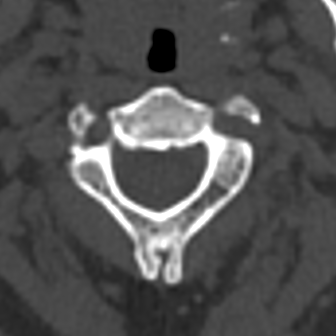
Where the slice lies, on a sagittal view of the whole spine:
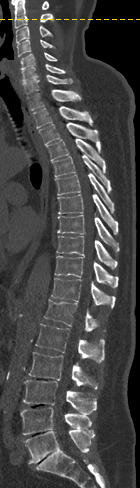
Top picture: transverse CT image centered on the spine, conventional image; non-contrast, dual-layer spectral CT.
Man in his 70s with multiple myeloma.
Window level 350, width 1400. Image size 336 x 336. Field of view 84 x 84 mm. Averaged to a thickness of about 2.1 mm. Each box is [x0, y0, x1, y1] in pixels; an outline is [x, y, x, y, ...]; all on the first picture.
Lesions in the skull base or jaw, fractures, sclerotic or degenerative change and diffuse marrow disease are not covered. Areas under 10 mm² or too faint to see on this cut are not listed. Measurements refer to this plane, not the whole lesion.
Level: C2.
Vertebra: [68, 84, 259, 282].
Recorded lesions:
No lytic lesion is recorded on this cut.